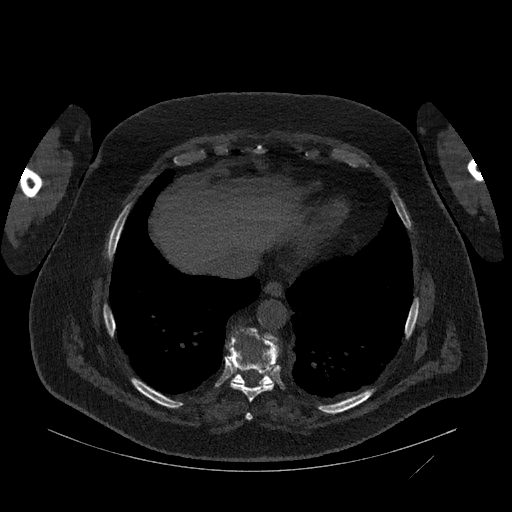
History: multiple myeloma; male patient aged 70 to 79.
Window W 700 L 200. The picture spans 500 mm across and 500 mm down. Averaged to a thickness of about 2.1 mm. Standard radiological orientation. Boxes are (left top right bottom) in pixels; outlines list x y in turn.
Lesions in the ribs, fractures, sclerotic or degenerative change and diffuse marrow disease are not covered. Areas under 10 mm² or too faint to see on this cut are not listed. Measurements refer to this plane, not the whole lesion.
Transverse CT image of the body, virtual monoenergetic reconstruction at 120 keV; unenhanced low-dose dual-energy scan.
Region: thoracic spine.
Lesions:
| Finding | Size | Location |
|---|---|---|
| lytic lesion | 3.5 x 1.7 cm | outline (241 333 246 335 248 334 249 336 254 337 260 345 262 342 265 345 269 346 269 348 262 348 260 350 257 346 251 346 249 343 248 345 244 346 241 350 237 350 234 347 234 345 238 342 237 337) |